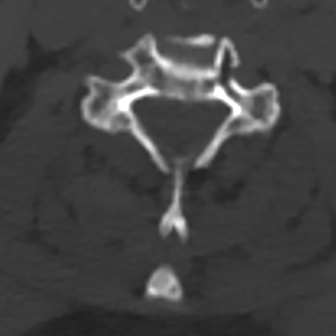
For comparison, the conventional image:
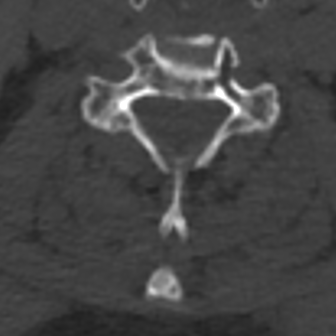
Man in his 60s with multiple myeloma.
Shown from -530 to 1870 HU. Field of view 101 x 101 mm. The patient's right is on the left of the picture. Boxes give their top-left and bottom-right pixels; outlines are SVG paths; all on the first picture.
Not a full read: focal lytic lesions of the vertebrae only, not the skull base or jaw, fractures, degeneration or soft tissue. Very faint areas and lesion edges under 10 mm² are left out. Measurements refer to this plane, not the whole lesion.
First image: transverse CT image centered on the spine, monoenergetic 40 keV image; non-contrast, dual-layer spectral CT.
Cervical spine.
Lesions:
| Finding | Size | Location |
|---|---|---|
| focal lytic lesion | 10 mm | x1=218 y1=51 x2=232 y2=85 |